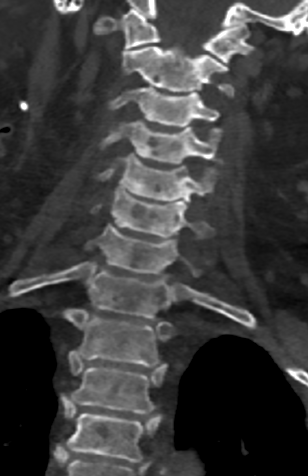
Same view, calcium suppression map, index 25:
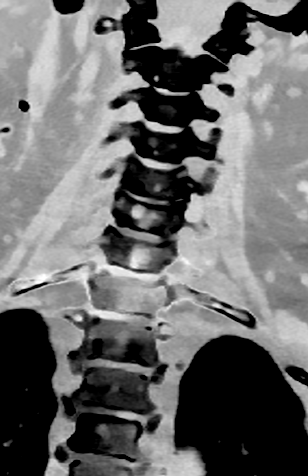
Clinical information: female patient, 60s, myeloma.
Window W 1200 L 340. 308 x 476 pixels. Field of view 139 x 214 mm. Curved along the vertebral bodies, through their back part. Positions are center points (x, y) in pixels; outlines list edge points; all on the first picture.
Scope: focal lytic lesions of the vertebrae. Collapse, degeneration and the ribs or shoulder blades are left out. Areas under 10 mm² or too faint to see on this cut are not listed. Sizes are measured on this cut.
First image: spine CT, coronal reformat, standard (polyenergetic) image; low-dose, no contrast.
The image shows C1 to T5.
Lesions:
Osteolytic lesion, 5 mm, at center (152, 142).
Osteolytic lesion, 7 mm, at center (138, 211).
Osteolytic lesion, 11 mm, at center (139, 258).
Osteolytic lesion, 8 mm, at center (160, 294).
Osteolytic lesion, 6 mm, at center (101, 430).